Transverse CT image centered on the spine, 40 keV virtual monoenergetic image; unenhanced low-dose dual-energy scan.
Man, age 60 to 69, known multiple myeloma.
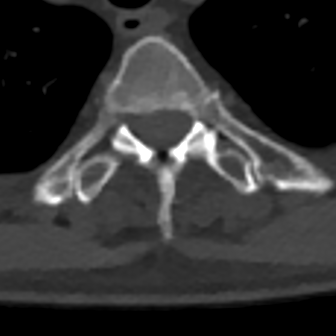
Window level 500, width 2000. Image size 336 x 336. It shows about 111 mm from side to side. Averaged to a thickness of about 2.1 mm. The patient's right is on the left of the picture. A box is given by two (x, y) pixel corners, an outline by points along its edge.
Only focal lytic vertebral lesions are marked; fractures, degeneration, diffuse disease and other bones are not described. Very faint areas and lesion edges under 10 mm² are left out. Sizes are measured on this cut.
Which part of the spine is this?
Thoracic spine.
Levels in the slice: T3 and T4.
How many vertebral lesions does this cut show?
No focal lytic lesion is marked on this image.